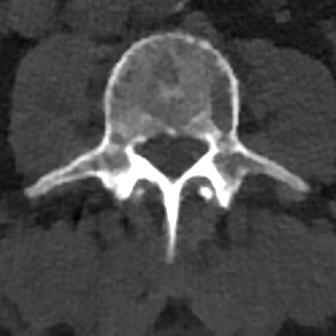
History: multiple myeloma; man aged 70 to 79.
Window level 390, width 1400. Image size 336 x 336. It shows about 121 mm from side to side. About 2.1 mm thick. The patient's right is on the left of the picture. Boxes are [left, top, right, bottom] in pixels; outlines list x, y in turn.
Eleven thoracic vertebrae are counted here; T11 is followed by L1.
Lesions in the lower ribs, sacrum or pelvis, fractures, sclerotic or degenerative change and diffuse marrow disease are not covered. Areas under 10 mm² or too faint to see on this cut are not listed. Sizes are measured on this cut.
Spine CT, axial close-up, 40 keV virtual monoenergetic image; low-dose, no contrast.
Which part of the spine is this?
Lumbar spine.
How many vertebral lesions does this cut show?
Two focal osteolytic lesions.
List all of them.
22 mm focal osteolytic lesion, at [211, 76, 232, 137].
13 mm focal osteolytic lesion, outline [235, 152, 240, 153, 250, 162, 247, 165, 239, 165, 233, 173, 225, 167, 222, 161, 215, 162, 218, 155, 225, 158].